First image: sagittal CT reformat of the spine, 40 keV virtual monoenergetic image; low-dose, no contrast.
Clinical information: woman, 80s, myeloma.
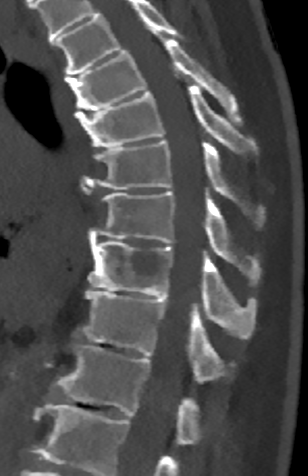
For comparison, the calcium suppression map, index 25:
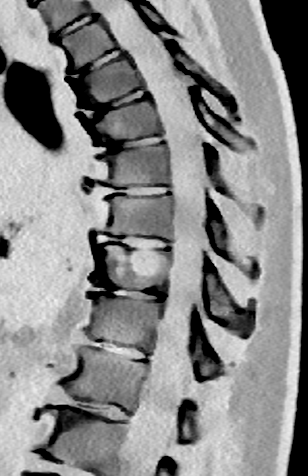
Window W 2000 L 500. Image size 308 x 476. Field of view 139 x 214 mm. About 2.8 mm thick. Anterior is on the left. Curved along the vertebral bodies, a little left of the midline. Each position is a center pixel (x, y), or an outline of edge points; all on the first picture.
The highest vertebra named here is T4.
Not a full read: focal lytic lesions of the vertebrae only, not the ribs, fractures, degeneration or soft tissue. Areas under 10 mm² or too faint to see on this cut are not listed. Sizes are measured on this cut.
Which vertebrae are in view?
Levels shown: T4 to L1.
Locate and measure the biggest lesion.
- 15 mm focal lytic lesion, at center (144, 263).